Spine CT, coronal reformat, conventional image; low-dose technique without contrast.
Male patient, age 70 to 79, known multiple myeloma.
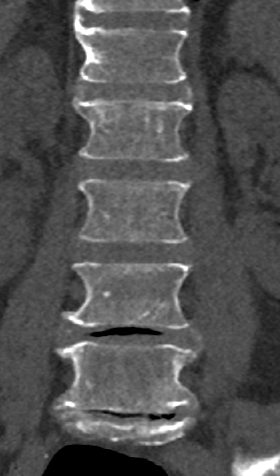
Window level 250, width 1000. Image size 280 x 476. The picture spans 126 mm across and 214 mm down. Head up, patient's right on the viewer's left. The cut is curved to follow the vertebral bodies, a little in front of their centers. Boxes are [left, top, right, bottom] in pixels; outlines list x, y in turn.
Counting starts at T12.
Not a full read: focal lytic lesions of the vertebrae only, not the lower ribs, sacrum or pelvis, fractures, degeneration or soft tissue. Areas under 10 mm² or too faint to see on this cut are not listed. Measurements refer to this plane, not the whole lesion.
Levels shown: T12 to L5.
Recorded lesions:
No focal lytic lesion is marked on this image.